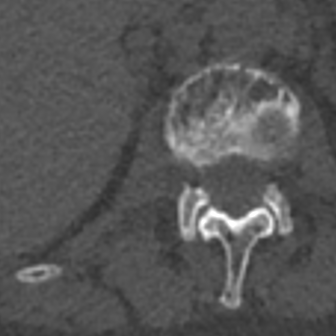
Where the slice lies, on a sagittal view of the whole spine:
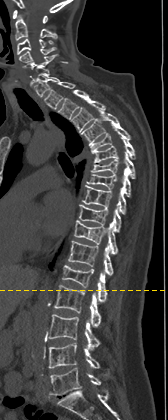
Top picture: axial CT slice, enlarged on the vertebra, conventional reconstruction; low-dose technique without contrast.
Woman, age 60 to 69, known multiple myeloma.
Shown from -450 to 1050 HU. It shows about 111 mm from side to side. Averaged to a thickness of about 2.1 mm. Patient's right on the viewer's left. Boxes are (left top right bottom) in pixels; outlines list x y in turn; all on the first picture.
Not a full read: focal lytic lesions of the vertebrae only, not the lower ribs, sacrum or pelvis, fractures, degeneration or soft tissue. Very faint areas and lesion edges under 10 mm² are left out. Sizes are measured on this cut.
The slice cuts parts of L1 and L2.
Vertebra: (166 63 298 240).
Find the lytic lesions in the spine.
10 x 6 mm focal osteolytic lesion, seen as 3 separate areas, of which the first was measured, (249 81 277 100), outline (215 72 220 72 224 76 224 82 219 87 218 94 205 103 204 98 213 85) and (181 103 191 123).
Total: one focal osteolytic lesion.